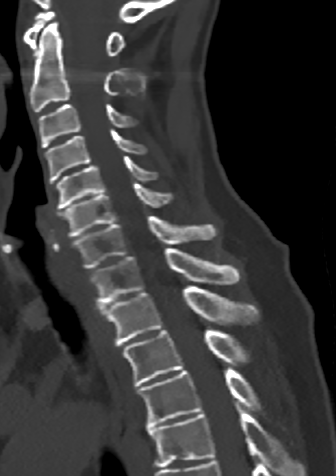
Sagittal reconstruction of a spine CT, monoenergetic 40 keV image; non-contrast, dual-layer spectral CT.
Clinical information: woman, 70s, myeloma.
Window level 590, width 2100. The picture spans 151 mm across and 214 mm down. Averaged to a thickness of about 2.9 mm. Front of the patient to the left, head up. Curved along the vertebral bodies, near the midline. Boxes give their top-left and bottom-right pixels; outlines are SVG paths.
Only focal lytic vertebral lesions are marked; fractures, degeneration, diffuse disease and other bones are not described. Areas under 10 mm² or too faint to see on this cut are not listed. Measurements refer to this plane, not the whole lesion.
Levels shown: C1 to T6.
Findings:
Osteolytic lesion, 5 x 3 mm, at x1=46 y1=116 x2=56 y2=122. 4 x 3 mm osteolytic lesion, at x1=74 y1=177 x2=80 y2=185. Osteolytic lesion, 5 x 4 mm, at x1=96 y1=205 x2=105 y2=215. Osteolytic lesion, 8 x 6 mm, at x1=96 y1=240 x2=112 y2=252. Osteolytic lesion, 8 x 6 mm, at x1=111 y1=273 x2=125 y2=286. 6 x 3 mm osteolytic lesion, at x1=172 y1=447 x2=182 y2=455. Osteolytic lesion, 15 x 5 mm, at x1=248 y1=426 x2=269 y2=452.
Summary: seven osteolytic lesions. Largest: 15 x 5 mm.